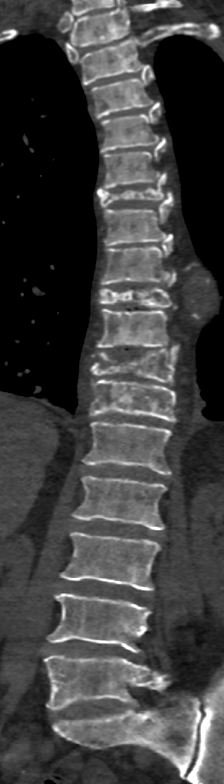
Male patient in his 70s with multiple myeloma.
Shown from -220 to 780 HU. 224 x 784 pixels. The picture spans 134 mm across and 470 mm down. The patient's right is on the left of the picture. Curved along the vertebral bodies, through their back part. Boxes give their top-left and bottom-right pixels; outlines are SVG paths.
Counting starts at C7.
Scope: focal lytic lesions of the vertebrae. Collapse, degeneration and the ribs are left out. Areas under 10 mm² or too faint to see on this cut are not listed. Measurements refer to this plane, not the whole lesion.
Coronal CT reformat of the spine, conventional reconstruction; unenhanced low-dose dual-energy scan.
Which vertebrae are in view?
Vertebrae in view: C7 to L5.
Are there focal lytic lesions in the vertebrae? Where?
5 by 3 mm osteolytic lesion, at x1=115 y1=14 x2=120 y2=21.
6 by 4 mm osteolytic lesion, at x1=100 y1=103 x2=108 y2=111.
5 by 3 mm osteolytic lesion, in 2 parts (size of the first), x1=108 y1=165 x2=113 y2=173 and x1=115 y1=158 x2=120 y2=165.
6 by 5 mm osteolytic lesion, at x1=112 y1=252 x2=120 y2=260.
5 by 3 mm osteolytic lesion, at x1=152 y1=293 x2=160 y2=298.
12 by 6 mm osteolytic lesion, at x1=108 y1=315 x2=117 y2=333.
9 by 6 mm osteolytic lesion, at x1=97 y1=357 x2=109 y2=368.
9 by 4 mm osteolytic lesion, at x1=159 y1=357 x2=166 y2=370.
7 by 5 mm osteolytic lesion, at x1=103 y1=391 x2=110 y2=402.
11 by 6 mm osteolytic lesion, at x1=154 y1=392 x2=164 y2=408.